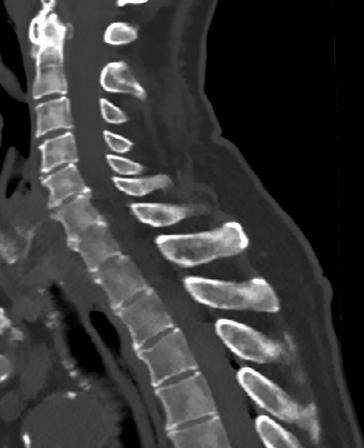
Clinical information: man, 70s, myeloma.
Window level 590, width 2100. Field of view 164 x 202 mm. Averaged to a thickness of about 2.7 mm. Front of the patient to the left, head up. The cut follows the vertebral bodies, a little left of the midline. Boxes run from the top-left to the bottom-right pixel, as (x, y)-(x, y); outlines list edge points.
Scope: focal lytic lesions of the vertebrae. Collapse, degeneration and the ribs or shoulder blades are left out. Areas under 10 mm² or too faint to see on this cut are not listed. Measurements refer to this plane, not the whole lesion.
Sagittal reconstruction of a spine CT, monoenergetic 40 keV image; low-dose technique without contrast.
The image shows C1 to T5.
Levels:
C1: (29, 10)-(136, 45)
C2: (33, 14)-(144, 99)
C3: (35, 96)-(128, 136)
C4: (39, 131)-(132, 172)
C5: (41, 155)-(142, 207)
C6: (51, 175)-(170, 242)
C7: (69, 203)-(189, 270)
T1: (95, 222)-(246, 307)
T2: (117, 277)-(278, 349)
T3: (137, 319)-(278, 385)
T4: (155, 368)-(315, 434)
T5: (168, 415)-(298, 447)
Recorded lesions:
No focal lytic lesion is marked on this image.